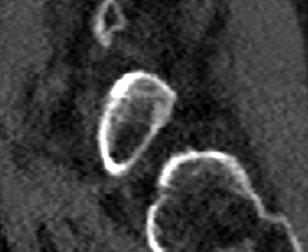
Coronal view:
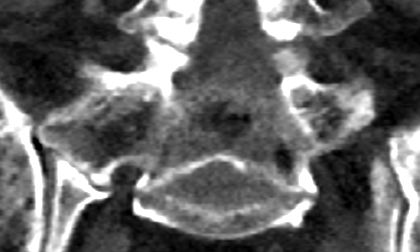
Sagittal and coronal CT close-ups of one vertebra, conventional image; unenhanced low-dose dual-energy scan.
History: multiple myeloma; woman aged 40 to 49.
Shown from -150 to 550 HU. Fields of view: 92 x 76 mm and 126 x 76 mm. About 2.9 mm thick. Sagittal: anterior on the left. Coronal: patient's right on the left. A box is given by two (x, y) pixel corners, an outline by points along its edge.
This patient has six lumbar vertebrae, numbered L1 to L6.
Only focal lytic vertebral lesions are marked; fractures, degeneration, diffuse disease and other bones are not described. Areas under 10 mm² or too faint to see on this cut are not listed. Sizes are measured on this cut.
The pictures show the lumbar spine.
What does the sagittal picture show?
Osteolytic lesion, 12 x 7 mm, outline (128, 122) (145, 124) (146, 132) (139, 144) (124, 153) (117, 153) (115, 143) (118, 133).
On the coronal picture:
Osteolytic lesion, 18 x 10 mm, outline (147, 107) (149, 119) (145, 136) (134, 138) (130, 149) (108, 152) (98, 140) (100, 128) (121, 116) (140, 112). 18 x 10 mm osteolytic lesion, outline (216, 102) (226, 103) (223, 110) (227, 114) (249, 115) (249, 122) (237, 129) (236, 136) (232, 136) (227, 130) (204, 131) (199, 125) (191, 124) (193, 118) (205, 111) (204, 106) (211, 106). Osteolytic lesion, 8 x 5 mm, outline (282, 145) (285, 145) (292, 154) (292, 166) (289, 169) (277, 166) (274, 152).
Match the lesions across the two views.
The lesion at (115, 122)-(146, 153) (sagittal) is the one at (98, 107)-(149, 152) (coronal): 9 mm front to back, 15 mm side to side, 14 mm tall.